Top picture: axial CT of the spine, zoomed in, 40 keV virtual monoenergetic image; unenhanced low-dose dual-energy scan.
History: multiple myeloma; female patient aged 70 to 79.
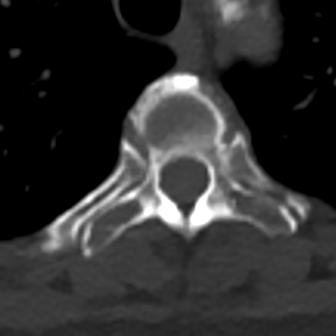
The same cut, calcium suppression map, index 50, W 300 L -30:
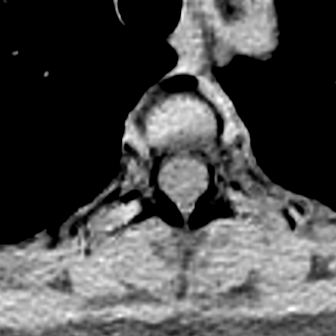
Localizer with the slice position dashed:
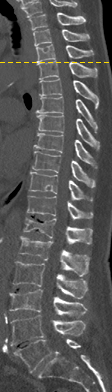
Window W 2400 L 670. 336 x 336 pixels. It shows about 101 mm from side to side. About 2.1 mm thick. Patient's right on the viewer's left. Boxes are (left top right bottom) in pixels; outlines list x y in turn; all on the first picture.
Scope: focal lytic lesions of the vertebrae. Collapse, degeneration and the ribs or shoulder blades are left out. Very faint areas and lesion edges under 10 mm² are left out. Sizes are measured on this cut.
Levels in the slice: T3 and T4.
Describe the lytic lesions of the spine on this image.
No focal lytic lesion is marked on this image.